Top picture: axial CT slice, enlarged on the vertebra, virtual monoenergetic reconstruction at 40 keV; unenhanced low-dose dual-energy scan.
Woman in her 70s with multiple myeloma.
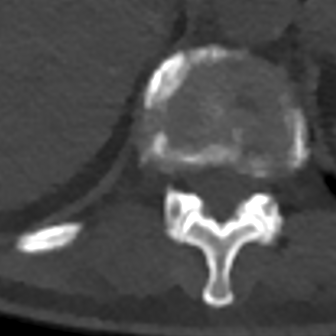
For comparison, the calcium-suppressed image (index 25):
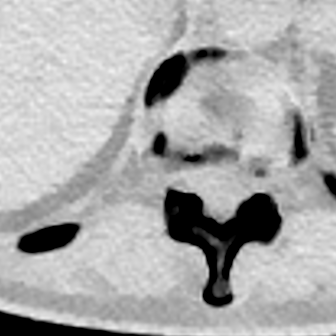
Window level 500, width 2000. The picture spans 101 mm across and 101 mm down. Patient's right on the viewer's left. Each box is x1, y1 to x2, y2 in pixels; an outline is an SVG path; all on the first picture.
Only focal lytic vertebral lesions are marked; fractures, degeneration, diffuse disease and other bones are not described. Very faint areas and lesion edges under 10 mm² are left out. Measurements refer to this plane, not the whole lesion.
The slice lies in the thoracic spine.
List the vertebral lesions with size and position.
No lytic lesion is recorded on this cut.